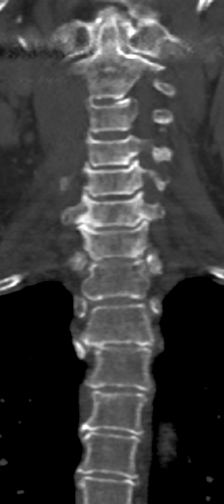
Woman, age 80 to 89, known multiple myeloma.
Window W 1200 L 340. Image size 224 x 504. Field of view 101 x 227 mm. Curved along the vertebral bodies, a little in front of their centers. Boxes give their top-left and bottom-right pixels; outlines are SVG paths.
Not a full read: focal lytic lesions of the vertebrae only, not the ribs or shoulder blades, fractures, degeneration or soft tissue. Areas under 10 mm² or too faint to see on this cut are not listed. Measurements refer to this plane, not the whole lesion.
Coronal CT reformat of the spine, conventional reconstruction; low-dose technique without contrast.
The image shows C1 to T6.
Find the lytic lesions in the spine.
Focal osteolytic lesion, 5 mm, at x1=130 y1=98 x2=136 y2=109.
Focal osteolytic lesion, 6 mm, at x1=109 y1=204 x2=120 y2=215.